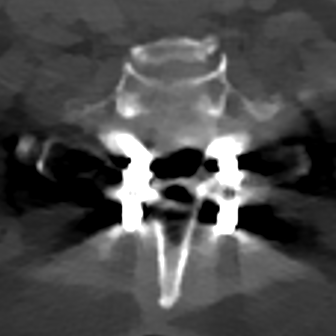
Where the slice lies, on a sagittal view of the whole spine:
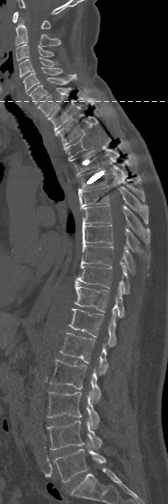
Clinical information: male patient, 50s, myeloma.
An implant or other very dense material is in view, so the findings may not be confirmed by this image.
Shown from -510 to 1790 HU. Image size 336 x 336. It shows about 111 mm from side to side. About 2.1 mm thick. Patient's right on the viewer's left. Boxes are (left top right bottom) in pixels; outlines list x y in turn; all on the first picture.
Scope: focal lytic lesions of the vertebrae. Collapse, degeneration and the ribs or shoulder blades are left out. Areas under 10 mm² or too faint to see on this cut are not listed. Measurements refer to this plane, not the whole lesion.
Top picture: axial CT of the spine, zoomed in, monoenergetic 40 keV image; low-dose technique without contrast.
Levels in the slice: C6, C7 and T1.
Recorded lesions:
[{"label": "lytic lesion", "size": "6 mm", "location": "(125 75 139 91)"},
{"label": "lytic lesion", "size": "7 mm", "location": "(208 79 225 100)"}]